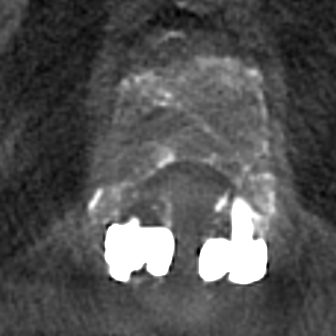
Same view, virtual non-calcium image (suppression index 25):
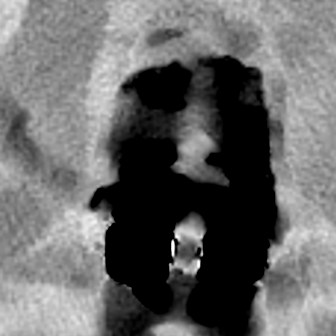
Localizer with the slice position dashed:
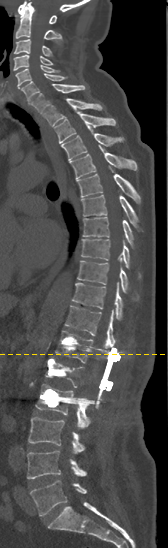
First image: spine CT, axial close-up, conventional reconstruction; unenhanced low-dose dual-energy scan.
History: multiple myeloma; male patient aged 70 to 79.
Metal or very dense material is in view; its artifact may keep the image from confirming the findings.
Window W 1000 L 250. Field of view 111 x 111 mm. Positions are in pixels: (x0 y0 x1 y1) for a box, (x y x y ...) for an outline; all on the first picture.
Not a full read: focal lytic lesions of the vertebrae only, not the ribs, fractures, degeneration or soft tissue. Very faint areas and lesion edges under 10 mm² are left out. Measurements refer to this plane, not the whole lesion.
This is T12.
Vertebra: (104 58 274 243).
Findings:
No lytic lesion is recorded on this cut.